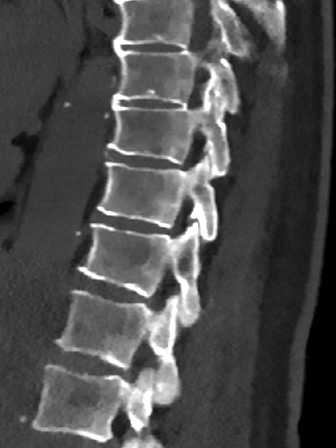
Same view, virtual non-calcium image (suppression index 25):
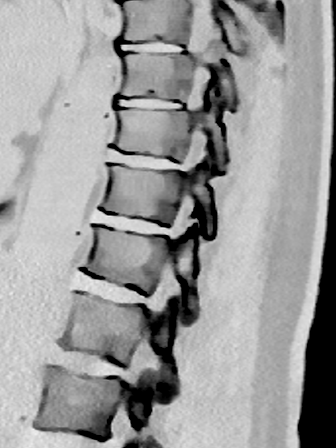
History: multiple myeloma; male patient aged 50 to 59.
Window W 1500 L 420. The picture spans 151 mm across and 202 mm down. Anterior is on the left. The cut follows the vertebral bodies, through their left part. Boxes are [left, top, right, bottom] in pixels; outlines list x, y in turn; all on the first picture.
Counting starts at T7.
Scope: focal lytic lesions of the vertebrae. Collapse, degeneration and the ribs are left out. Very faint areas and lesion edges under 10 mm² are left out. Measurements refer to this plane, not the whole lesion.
Top picture: sagittal reconstruction of a spine CT, monoenergetic 40 keV image; low-dose, no contrast.
Vertebrae in view: T7 to L2.
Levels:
T7: [235, 0, 283, 35]
T8: [114, 0, 250, 55]
T9: [113, 41, 239, 113]
T10: [108, 86, 228, 175]
T11: [98, 157, 218, 241]
T12: [78, 222, 200, 325]
L1: [56, 291, 179, 402]
L2: [33, 365, 160, 447]
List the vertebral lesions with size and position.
| Label | Size on this cut | Position |
|---|---|---|
| focal lytic lesion | 6 x 4 mm | [178, 258, 187, 270] |